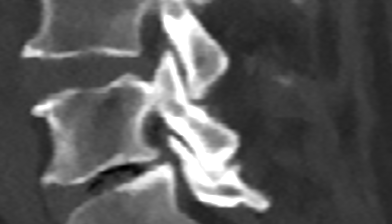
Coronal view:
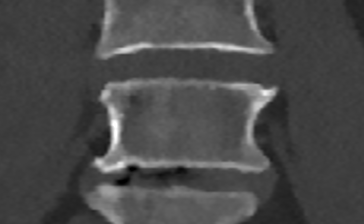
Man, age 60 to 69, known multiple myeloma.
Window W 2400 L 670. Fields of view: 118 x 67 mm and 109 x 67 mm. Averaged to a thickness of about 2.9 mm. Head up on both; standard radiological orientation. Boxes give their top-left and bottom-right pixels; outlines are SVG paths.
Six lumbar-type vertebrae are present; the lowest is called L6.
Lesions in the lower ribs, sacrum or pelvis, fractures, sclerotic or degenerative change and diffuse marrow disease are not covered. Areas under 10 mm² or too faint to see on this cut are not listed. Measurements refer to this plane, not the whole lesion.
Two enlarged CT reformats of a vertebra, sagittal then coronal, virtual monoenergetic reconstruction at 40 keV; non-contrast, dual-layer spectral CT.
The pictures show the lumbar spine.
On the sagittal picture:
Lytic lesion, 1.3 x 0.6 cm, outline M113 89L119 92V102L110 114L112 119L108 122L109 127L96 128L93 122L97 116L95 106L109 97Z.
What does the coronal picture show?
- Lytic lesion, 1.0 x 0.5 cm, outline M136 93L140 94L142 100L141 112L134 119L135 124L126 125L124 115L131 110L129 97Z.
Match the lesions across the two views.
Sagittal x1=93 y1=89 x2=119 y2=128 matches coronal x1=124 y1=93 x2=142 y2=125; AP 8 mm, transverse 6 mm, craniocaudal 12 mm.